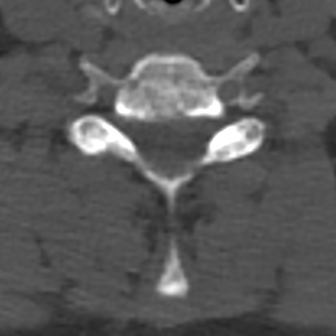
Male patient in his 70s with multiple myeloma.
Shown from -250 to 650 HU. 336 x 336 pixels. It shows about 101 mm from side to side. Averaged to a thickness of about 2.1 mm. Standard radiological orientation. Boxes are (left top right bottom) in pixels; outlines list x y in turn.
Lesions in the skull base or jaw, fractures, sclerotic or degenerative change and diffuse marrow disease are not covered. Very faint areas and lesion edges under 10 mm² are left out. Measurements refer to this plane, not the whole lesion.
Spine CT, axial close-up, virtual monoenergetic reconstruction at 80 keV; unenhanced low-dose dual-energy scan.
The slice lies in the cervical spine.
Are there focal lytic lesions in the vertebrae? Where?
No focal lytic lesion is marked on this image.